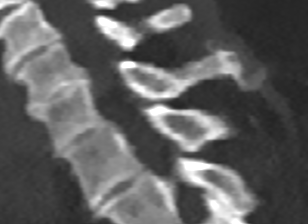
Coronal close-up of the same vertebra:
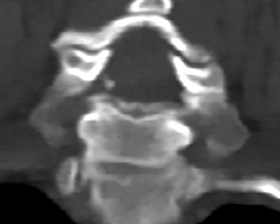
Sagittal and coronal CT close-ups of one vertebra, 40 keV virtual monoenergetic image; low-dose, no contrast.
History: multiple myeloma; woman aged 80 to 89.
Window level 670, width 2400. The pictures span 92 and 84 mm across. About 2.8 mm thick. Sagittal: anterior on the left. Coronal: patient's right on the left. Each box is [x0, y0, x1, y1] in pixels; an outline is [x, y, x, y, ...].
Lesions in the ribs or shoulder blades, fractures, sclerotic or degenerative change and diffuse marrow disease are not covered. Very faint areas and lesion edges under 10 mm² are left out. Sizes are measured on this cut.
Region: cervical and thoracic spine.
Centered on C7. Neighbors in view: C4, C5, C6, T1, T2 and T3.
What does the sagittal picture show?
No lytic lesion was outlined on this cut.
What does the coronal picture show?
No lytic lesion was outlined on this cut.